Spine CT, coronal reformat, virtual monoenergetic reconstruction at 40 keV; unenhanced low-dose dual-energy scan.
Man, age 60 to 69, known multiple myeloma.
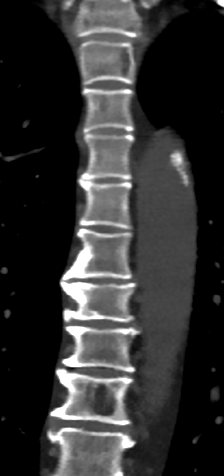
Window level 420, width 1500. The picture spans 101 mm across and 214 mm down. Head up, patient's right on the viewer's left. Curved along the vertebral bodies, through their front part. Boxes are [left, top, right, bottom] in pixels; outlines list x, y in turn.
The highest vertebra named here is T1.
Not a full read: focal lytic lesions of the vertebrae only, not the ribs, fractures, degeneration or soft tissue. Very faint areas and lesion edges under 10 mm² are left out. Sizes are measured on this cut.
Levels shown: T1 to T10.
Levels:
T1: [74, 0, 140, 36]; T2: [79, 41, 135, 83]; T3: [84, 89, 133, 130]; T4: [82, 135, 133, 178]; T5: [79, 182, 131, 228]; T6: [64, 230, 131, 278]; T7: [62, 283, 133, 321]; T8: [64, 327, 137, 370]; T9: [51, 370, 131, 424]; T10: [49, 428, 133, 475]
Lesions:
11 by 5 mm osteolytic lesion, at [119, 50, 129, 74]. 16 by 14 mm osteolytic lesion, at [82, 384, 115, 415].
Summary: two osteolytic lesions. Largest: 16 by 14 mm.